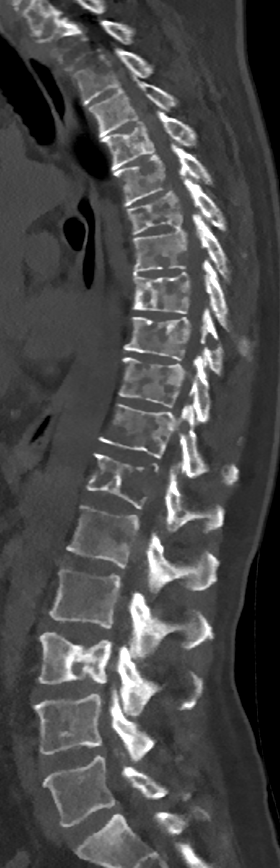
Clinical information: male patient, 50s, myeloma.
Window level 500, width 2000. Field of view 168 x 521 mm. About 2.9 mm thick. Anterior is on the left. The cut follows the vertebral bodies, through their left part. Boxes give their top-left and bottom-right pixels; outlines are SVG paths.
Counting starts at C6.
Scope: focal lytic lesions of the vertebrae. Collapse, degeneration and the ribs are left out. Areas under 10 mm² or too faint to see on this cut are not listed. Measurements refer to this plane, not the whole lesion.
Spine CT, sagittal reformat, 40 keV virtual monoenergetic image; low-dose technique without contrast.
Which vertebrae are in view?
The image shows C6 to L5.
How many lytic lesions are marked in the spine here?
20 lytic lesions.
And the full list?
Lytic lesion, 53 by 33 mm, seen as 2 separate areas, of which the first was measured, outline M64 13L80 17L92 31L86 35L98 39L93 43L92 50L100 61L109 66L103 79H112L111 83L105 86V90L97 89L101 85L94 82L95 73L90 66L73 70V63L66 64L63 70L71 79H76L81 94L79 97L74 84L58 73L44 53L38 49L37 44L59 40L65 36L80 37V42L88 41L87 37L82 35V26L68 17H61Z and outline M31 10L37 11L38 12H36L35 14L44 19L52 18V23L54 25L52 29L54 32L50 36L45 38L41 37L45 29L42 23L32 25L34 23L35 18L31 14H29Z.
Lytic lesion, 10 by 4 mm, seen as 2 separate areas, of which the first was measured, x1=120 y1=143 x2=131 y2=156 and x1=130 y1=137 x2=143 y2=141.
Lytic lesion, 11 by 7 mm, seen as 2 separate areas, of which the first was measured, x1=140 y1=163 x2=157 y2=174 and x1=120 y1=177 x2=125 y2=183.
Lytic lesion, 6 by 4 mm, at x1=138 y1=179 x2=146 y2=185.
Lytic lesion, 9 by 5 mm, at x1=136 y1=209 x2=148 y2=218.
Lytic lesion, 11 by 5 mm, seen as 2 separate areas, of which the first was measured, x1=152 y1=203 x2=169 y2=211 and x1=154 y1=215 x2=167 y2=222.
Lytic lesion, 10 by 7 mm, at x1=154 y1=255 x2=169 y2=268.
Lytic lesion, 7 by 5 mm, at x1=177 y1=254 x2=185 y2=264.
Lytic lesion, 7 by 4 mm, at x1=143 y1=291 x2=150 y2=301.
Lytic lesion, 8 by 6 mm, at x1=166 y1=282 x2=176 y2=294.
Lytic lesion, 15 by 8 mm, seen as 2 separate areas, of which the first was measured, x1=145 y1=323 x2=166 y2=342 and x1=177 y1=321 x2=184 y2=330.
Lytic lesion, 11 by 7 mm, at x1=206 y1=333 x2=217 y2=349.
Lytic lesion, 12 by 7 mm, seen as 3 separate areas, of which the first was measured, x1=136 y1=377 x2=152 y2=393, x1=126 y1=383 x2=132 y2=388 and x1=135 y1=364 x2=142 y2=369.
Lytic lesion, 17 by 8 mm, seen as 2 separate areas, of which the first was measured, x1=159 y1=366 x2=173 y2=392 and x1=164 y1=397 x2=171 y2=402.
Lytic lesion, 18 by 10 mm, outline M116 425L125 428V433L127 436H134L132 439V446L119 443L105 437L107 433L116 428Z.
Lytic lesion, 12 by 8 mm, seen as 2 separate areas, of which the first was measured, x1=143 y1=417 x2=158 y2=435 and x1=145 y1=441 x2=158 y2=451.
Lytic lesion, 13 by 7 mm, seen as 2 separate areas, of which the first was measured, x1=94 y1=472 x2=112 y2=487 and x1=106 y1=461 x2=115 y2=465.
Lytic lesion, 25 by 20 mm, outline M146 467H153V471L158 474L152 477L147 486L148 490L144 492V496L138 501L132 499L121 491L122 477L124 469L128 470L127 474L129 475L135 470L140 471Z.
Lytic lesion, 10 by 8 mm, at x1=112 y1=530 x2=128 y2=544.
Lytic lesion, 14 by 9 mm, seen as 2 separate areas, of which the first was measured, x1=72 y1=663 x2=91 y2=679 and x1=94 y1=649 x2=103 y2=655.